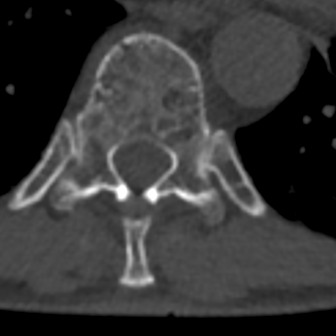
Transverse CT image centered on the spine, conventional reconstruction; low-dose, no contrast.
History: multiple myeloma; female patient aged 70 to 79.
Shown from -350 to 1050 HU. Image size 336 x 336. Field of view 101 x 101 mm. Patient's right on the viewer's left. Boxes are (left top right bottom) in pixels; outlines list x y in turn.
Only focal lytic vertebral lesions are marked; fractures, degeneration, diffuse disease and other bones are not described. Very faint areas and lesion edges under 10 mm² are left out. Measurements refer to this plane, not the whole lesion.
Thoracic spine.
Findings:
| Label | Size on this cut | Position |
|---|---|---|
| focal osteolytic lesion | 1.3 x 0.6 cm | in 2 parts (size of the first), outline (92 141 101 148 104 166 86 181 81 181 94 167) and (89 114 103 128) |
| focal osteolytic lesion | 0.6 x 0.4 cm | (102 70 116 88) |
| focal osteolytic lesion | 0.9 x 0.5 cm | (121 45 139 71) |
| focal osteolytic lesion | 0.7 x 0.5 cm | (162 89 180 109) |
| focal osteolytic lesion | 0.9 x 0.4 cm | (165 127 193 146) |